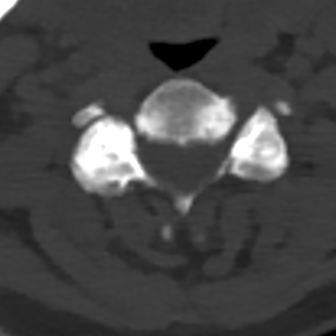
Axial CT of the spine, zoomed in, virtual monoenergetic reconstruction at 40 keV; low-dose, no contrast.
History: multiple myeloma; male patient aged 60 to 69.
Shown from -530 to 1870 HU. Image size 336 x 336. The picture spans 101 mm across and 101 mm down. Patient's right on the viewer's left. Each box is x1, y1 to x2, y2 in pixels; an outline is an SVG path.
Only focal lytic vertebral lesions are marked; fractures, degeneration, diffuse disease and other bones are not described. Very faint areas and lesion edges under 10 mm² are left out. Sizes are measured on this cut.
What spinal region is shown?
Cervical spine.
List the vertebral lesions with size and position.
No lytic lesion is recorded on this cut.